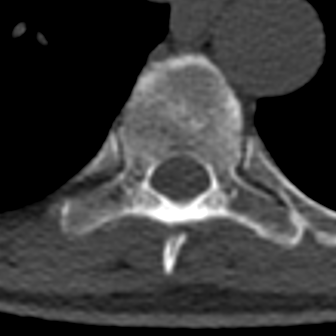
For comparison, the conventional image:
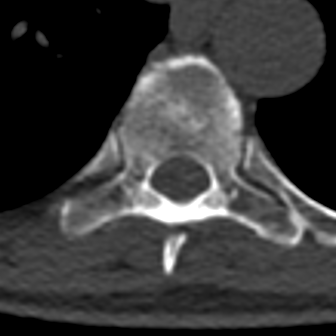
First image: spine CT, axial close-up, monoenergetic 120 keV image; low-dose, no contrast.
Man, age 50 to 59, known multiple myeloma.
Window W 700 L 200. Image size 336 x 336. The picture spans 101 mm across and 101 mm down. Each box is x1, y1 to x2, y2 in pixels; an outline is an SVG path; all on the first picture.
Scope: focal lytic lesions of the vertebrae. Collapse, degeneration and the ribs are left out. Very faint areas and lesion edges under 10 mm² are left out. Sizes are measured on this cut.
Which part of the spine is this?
The slice lies in the thoracic spine.
Levels in the slice: T5 and T6.
Vertebra: x1=60 y1=74 x2=301 y2=246.
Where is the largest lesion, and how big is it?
- Focal lytic lesion, 0.4 x 0.4 cm, at x1=108 y1=188 x2=121 y2=200.